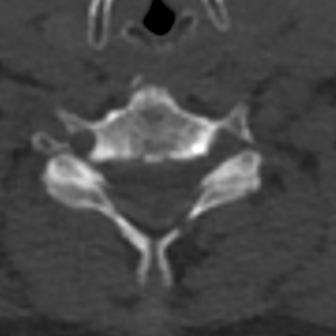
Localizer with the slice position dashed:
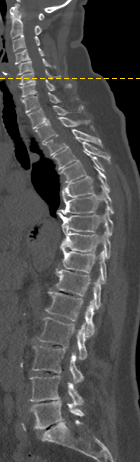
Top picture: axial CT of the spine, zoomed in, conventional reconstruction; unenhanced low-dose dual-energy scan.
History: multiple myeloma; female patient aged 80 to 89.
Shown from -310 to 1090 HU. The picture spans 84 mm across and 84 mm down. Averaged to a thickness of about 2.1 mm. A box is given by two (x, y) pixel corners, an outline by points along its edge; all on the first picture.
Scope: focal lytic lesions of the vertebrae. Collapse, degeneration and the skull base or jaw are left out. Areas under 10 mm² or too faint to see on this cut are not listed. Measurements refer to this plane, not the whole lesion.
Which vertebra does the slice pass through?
The slice cuts parts of C6 and C7.
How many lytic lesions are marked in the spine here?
One lytic lesion.
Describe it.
Lytic lesion, 6 x 4 mm, at (141, 110)-(162, 124).